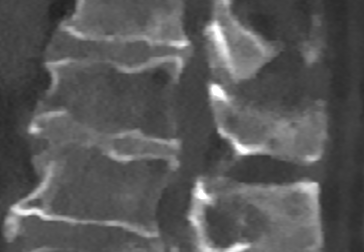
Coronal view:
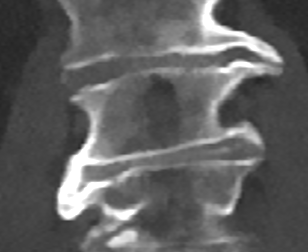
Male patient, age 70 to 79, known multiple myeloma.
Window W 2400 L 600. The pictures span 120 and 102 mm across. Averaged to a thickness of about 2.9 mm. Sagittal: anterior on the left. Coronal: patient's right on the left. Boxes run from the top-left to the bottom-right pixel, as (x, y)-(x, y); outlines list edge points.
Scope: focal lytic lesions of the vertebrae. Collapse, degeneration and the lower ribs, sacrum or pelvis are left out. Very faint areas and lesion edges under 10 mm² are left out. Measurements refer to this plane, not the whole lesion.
Sagittal and coronal CT close-ups of one vertebra, virtual monoenergetic reconstruction at 40 keV; non-contrast, dual-layer spectral CT.
Region: lumbar spine.
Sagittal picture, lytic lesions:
[{"label": "focal osteolytic lesion", "size": "0.5 x 0.5 cm", "location": "(153, 69)-(169, 84)"},
{"label": "focal osteolytic lesion", "size": "1.4 x 0.8 cm", "location": "(206, 208)-(231, 246)"}]
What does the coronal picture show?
[{"label": "focal osteolytic lesion", "size": "0.9 x 0.5 cm", "location": "(153, 78)-(174, 97)"}]
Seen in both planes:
Sagittal (153, 69)-(169, 84) matches coronal (153, 78)-(174, 97); AP 5 mm, transverse 7 mm, craniocaudal 6 mm.